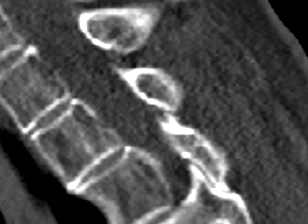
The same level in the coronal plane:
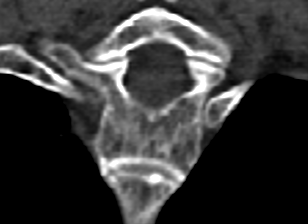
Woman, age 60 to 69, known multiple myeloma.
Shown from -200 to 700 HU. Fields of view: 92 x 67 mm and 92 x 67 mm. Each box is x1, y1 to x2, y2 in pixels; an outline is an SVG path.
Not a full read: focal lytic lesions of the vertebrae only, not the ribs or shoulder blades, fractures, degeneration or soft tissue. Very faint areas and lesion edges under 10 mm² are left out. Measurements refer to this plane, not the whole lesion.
Spine CT, one level in sagittal and coronal reformats, conventional reconstruction; low-dose, no contrast.
Region: cervical and thoracic spine.
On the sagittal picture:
[{"label": "osteolytic lesion", "size": "14 mm", "location": "outline M57 130L63 135L66 154L77 162V167L67 173L59 161V150L47 135Z", "density": "about 0 HU inside"},
{"label": "osteolytic lesion", "size": "16 mm", "location": "outline M78 105H82L85 112L96 121L102 142L101 151H95V142L84 126L76 121L73 111Z", "density": "about 60 HU inside"}]
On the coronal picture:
[{"label": "osteolytic lesion", "size": "18 mm", "location": "outline M182 98H187L194 110L189 121L183 124L179 122L166 138L160 126L154 133L140 132L139 121L143 115L149 122H154L157 116H167L172 109L178 110L180 115L184 109L177 103Z", "density": "about 50 HU inside"},
{"label": "osteolytic lesion", "size": "6 mm", "location": "x1=139 y1=188 x2=152 y2=205"}]
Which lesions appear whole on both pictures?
The lesion at x1=73 y1=105 x2=102 y2=151 (sagittal) is the one at x1=139 y1=98 x2=194 y2=138 (coronal).